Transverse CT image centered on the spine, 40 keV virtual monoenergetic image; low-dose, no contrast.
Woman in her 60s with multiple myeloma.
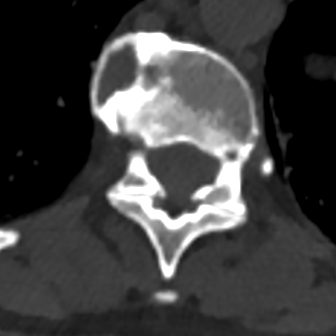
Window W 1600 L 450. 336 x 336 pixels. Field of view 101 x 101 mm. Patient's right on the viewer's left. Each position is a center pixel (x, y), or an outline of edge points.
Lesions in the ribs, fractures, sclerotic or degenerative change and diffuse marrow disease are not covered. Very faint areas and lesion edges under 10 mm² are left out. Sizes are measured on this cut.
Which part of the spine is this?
The slice lies in the thoracic spine.
The slice cuts parts of T11 and T12.
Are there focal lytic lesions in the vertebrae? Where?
Lytic lesion, 19 mm, seen as 2 separate areas, of which the first was measured, outline (127, 46) (131, 48) (134, 57) (134, 78) (128, 84) (124, 83) (116, 88) (104, 102) (99, 102) (100, 80) (106, 64) (116, 51) and center (151, 73).